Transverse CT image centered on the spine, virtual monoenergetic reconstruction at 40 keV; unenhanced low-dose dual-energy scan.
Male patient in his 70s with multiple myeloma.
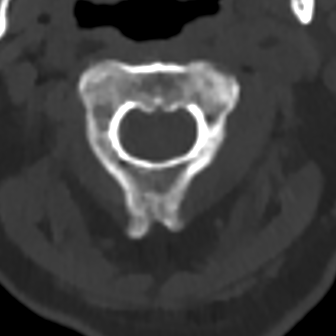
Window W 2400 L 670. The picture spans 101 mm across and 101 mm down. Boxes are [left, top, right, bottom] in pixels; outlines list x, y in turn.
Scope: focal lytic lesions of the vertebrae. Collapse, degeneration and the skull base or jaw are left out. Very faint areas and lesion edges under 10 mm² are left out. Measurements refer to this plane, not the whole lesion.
This is C2.
C2 lies at [80, 60, 238, 238].
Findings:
| Finding | Size | Location |
|---|---|---|
| lytic lesion | 14 by 6 mm | [135, 73, 181, 91] |